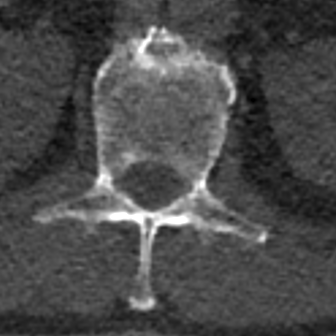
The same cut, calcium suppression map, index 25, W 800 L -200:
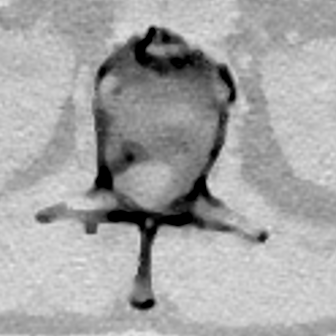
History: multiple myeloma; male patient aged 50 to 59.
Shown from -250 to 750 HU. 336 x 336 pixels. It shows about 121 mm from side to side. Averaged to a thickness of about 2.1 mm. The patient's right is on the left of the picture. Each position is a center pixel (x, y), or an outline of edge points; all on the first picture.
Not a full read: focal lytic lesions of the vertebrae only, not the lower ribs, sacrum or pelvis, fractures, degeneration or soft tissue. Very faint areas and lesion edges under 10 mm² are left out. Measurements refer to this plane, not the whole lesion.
First image: axial CT of the spine, zoomed in, standard (polyenergetic) image; low-dose, no contrast.
Region: lumbar spine.
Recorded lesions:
No lytic lesion was outlined on this cut.